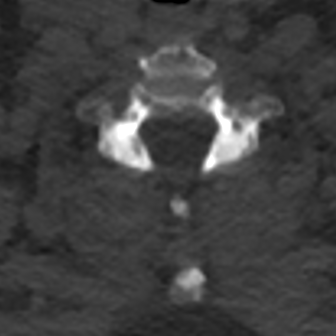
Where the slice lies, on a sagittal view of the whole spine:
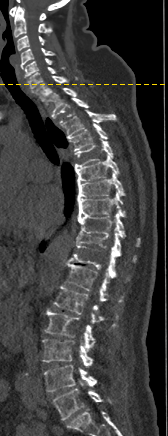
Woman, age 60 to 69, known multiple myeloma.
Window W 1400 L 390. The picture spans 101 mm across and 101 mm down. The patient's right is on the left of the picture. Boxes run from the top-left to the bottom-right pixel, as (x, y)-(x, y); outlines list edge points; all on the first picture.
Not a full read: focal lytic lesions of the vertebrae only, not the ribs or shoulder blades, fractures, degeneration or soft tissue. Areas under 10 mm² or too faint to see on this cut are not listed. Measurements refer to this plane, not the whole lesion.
Top picture: transverse CT image centered on the spine, standard (polyenergetic) image; low-dose, no contrast.
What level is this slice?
Levels in the slice: C6, C7 and T1.
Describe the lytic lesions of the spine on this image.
No lytic lesion is recorded on this cut.